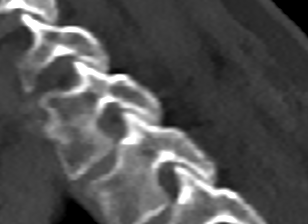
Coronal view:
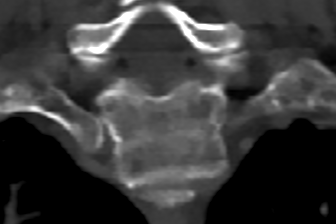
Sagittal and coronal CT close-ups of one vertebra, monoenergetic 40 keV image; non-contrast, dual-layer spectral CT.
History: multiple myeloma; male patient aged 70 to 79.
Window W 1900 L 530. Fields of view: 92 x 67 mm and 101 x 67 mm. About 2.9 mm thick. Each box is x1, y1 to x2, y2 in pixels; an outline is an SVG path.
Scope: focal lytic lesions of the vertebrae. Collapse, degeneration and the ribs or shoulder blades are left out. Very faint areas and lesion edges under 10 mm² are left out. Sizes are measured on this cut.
The pictures show the cervical and thoracic spine.
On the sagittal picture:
Focal lytic lesion, 10 x 9 mm, at x1=63 y1=134 x2=92 y2=164.
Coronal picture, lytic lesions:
Focal lytic lesion, 4 x 3 mm, at x1=132 y1=160 x2=142 y2=171. 8 x 5 mm focal lytic lesion, at x1=186 y1=100 x2=209 y2=118. Focal lytic lesion, 10 x 6 mm, at x1=198 y1=132 x2=220 y2=163.
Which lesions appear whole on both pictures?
The lesion at x1=63 y1=134 x2=92 y2=164 (sagittal) is the one at x1=198 y1=132 x2=220 y2=163 (coronal).